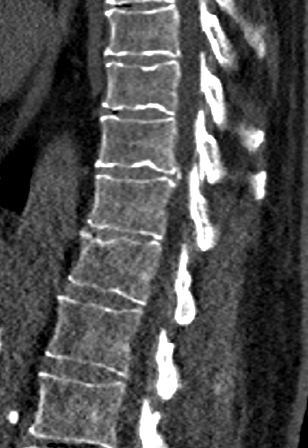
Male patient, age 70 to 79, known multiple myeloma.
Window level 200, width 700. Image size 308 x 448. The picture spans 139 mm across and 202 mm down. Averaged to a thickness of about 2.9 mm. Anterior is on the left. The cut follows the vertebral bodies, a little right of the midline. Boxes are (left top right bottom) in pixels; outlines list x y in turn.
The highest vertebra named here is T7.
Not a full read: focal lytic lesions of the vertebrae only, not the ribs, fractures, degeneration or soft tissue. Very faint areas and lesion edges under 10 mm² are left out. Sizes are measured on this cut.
Sagittal CT reformat of the spine, standard (polyenergetic) image; non-contrast, dual-layer spectral CT.
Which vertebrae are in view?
Levels shown: T7 to L2.
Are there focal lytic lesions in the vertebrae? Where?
- 0.4 x 0.3 cm focal osteolytic lesion, at (93 247 101 254).